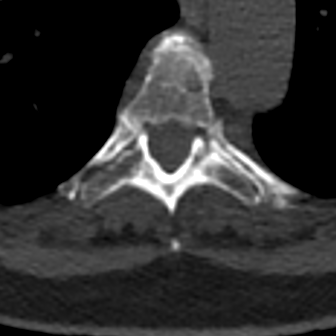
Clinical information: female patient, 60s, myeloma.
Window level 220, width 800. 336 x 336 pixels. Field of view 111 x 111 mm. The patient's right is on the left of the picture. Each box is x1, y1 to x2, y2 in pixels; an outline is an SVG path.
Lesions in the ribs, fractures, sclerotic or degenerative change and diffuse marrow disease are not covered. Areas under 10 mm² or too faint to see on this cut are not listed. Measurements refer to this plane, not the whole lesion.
Axial CT of the spine, zoomed in, virtual monoenergetic reconstruction at 80 keV; non-contrast, dual-layer spectral CT.
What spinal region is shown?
The slice lies in the thoracic spine.
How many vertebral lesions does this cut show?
One osteolytic lesion.
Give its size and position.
- 0.7 x 0.5 cm osteolytic lesion, at x1=186 y1=72 x2=201 y2=91.